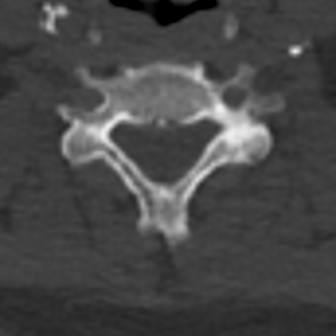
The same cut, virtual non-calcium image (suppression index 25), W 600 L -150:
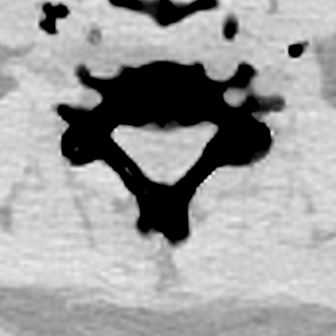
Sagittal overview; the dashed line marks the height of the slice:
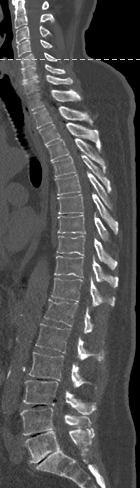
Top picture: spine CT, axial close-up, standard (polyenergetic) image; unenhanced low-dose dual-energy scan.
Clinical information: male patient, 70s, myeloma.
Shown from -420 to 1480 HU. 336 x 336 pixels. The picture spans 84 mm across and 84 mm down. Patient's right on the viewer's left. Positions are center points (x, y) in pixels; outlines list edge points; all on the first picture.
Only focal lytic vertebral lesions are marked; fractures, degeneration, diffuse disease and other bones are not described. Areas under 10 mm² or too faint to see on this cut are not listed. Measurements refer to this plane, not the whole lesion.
This is C5.
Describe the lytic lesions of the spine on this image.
No lytic lesion is recorded on this cut.